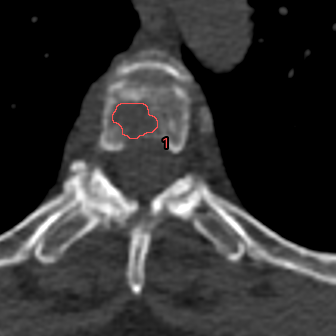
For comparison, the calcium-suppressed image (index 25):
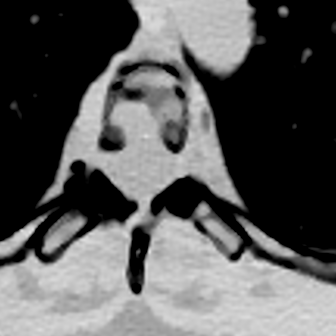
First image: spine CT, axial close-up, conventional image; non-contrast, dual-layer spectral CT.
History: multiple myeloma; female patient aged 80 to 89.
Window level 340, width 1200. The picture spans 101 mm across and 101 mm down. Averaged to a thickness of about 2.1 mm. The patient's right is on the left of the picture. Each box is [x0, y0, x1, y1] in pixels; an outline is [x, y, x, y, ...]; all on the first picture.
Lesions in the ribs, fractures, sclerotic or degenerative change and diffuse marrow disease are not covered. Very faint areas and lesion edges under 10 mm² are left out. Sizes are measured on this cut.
The slice lies in the thoracic spine.
The slice cuts parts of T3, T4 and T5.
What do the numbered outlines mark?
1. Focal lytic lesion, 1.3 x 1.0 cm, at [113, 104, 156, 137].